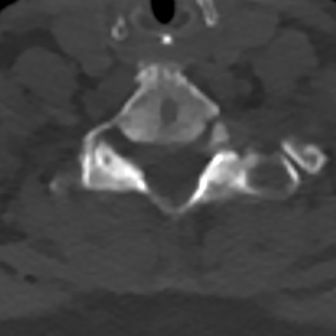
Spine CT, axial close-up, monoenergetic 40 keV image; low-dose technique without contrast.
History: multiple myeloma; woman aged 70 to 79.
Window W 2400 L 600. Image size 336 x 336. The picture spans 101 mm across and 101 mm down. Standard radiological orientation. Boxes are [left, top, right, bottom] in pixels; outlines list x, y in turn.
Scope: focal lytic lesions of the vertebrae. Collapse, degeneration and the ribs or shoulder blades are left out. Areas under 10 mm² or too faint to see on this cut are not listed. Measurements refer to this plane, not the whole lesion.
Region: cervical and thoracic spine.
Levels in the slice: C7 and T1.
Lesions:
Focal osteolytic lesion, 8 by 5 mm, outline [166, 99, 171, 99, 176, 104, 176, 119, 168, 124, 165, 124, 161, 117, 161, 107].